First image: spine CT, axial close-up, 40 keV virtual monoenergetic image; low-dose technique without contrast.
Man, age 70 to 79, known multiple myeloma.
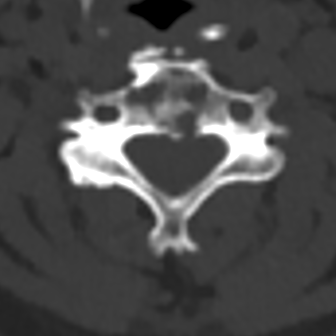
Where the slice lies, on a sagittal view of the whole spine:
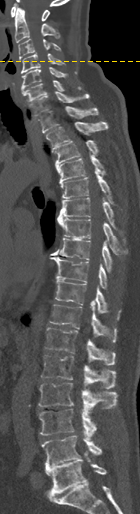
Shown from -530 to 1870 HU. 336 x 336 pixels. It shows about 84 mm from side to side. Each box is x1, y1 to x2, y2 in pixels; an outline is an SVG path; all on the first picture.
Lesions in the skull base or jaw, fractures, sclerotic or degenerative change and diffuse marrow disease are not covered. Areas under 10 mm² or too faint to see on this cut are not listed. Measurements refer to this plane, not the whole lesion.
The slice passes through C4.
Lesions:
1.0 x 0.5 cm focal osteolytic lesion, at x1=129 y1=83 x2=165 y2=105. 0.6 x 0.6 cm focal osteolytic lesion, in 2 parts (size of the first), x1=183 y1=83 x2=206 y2=105 and x1=175 y1=110 x2=194 y2=136.
In all, two focal osteolytic lesions on this image. Largest: 1.0 x 0.5 cm.